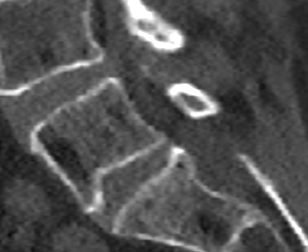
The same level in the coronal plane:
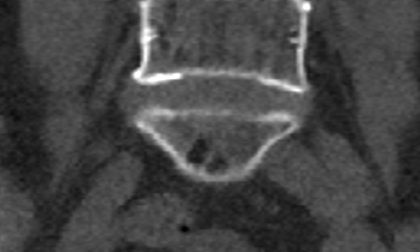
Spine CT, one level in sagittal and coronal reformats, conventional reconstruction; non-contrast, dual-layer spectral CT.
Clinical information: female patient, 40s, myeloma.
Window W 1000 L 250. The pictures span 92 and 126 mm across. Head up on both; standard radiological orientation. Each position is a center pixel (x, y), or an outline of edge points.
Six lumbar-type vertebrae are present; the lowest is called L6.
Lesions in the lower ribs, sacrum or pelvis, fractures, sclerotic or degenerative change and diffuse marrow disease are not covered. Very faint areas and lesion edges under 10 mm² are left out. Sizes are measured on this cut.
Lumbar spine.
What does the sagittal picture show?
Focal osteolytic lesion, 5 by 4 mm, at center (46, 55). Focal osteolytic lesion, 18 by 7 mm, outline (55, 136) (65, 138) (75, 148) (79, 161) (88, 174) (84, 180) (73, 178) (44, 147) (41, 137) (49, 140). Focal osteolytic lesion, 10 by 5 mm, outline (116, 104) (123, 106) (121, 111) (134, 127) (133, 130) (122, 130) (118, 126) (118, 120) (106, 111) (109, 106).
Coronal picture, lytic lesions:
Partly shown focal osteolytic lesion, in 2 parts, center (169, 12) and center (164, 37). Focal osteolytic lesion, 9 by 5 mm, in 2 parts (size of the first), center (198, 151) and center (217, 161).